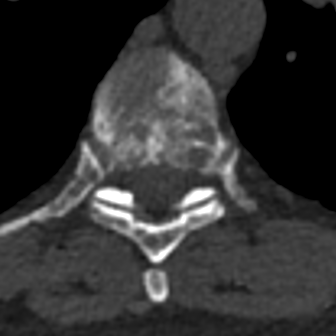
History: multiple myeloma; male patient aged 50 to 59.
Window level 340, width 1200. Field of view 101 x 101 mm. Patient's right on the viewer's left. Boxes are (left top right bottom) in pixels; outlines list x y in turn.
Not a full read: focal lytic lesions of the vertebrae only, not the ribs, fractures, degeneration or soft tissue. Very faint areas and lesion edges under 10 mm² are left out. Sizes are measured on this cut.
Transverse CT image centered on the spine, conventional image; unenhanced low-dose dual-energy scan.
The slice lies in the thoracic spine.
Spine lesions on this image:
Lytic lesion, 6 x 5 mm, at (188 148 207 167).
In all, one lytic lesion on this image.